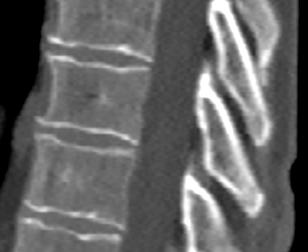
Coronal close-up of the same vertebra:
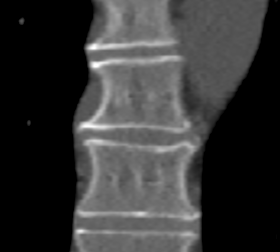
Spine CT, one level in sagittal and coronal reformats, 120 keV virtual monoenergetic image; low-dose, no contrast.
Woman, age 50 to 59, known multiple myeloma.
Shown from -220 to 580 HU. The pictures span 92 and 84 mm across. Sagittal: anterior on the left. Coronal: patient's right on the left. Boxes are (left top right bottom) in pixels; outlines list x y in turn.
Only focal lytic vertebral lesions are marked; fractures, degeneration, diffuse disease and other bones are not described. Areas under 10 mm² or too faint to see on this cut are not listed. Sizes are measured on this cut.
The pictures show the thoracic spine.
The pictures are centered on T9. Also in view: T7, T8, T10 and T11.
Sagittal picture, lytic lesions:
Focal lytic lesion, 7 x 4 mm, at (80 12 101 26).
Focal lytic lesion, 11 x 10 mm, at (64 77 98 110).
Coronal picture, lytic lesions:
- Focal lytic lesion, 10 x 4 mm, at (129 76 144 108).
- Focal lytic lesion, 6 x 4 mm, seen as 2 separate areas, of which the first was measured, (119 166 131 187) and (145 170 156 183).
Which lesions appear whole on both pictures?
Sagittal (64 77 98 110) matches coronal (129 76 144 108); AP 10 mm, transverse 5 mm, craniocaudal 10 mm.